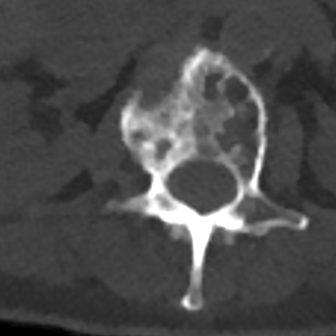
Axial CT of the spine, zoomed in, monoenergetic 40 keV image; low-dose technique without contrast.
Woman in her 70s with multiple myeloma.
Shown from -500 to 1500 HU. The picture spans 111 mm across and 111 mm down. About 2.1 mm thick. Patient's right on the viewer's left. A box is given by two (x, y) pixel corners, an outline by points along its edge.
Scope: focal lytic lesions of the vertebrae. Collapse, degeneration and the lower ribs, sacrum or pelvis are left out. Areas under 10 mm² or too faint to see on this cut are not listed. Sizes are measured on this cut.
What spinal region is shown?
The slice lies in the lumbar spine.
Vertebra: (120, 49)-(307, 309).
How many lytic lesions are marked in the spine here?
Three focal lytic lesions.
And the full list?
Focal lytic lesion, 0.7 x 0.4 cm, at (156, 141)-(170, 158).
Focal lytic lesion, 2.4 x 1.4 cm, seen as 3 separate areas, of which the first was measured, outline (247, 103) (253, 103) (257, 107) (257, 127) (254, 131) (257, 154) (251, 174) (244, 176) (240, 173) (240, 167) (246, 163) (246, 157) (241, 154) (240, 145) (234, 144) (227, 152) (215, 135) (224, 131) (223, 124) (229, 118) (235, 115) (242, 116), outline (233, 76) (248, 89) (245, 98) (236, 104) (232, 104) (226, 95) (226, 80) and outline (212, 73) (221, 74) (216, 83) (218, 95) (213, 99) (207, 99) (203, 96) (205, 77).
Focal lytic lesion, 0.9 x 0.5 cm, at (246, 206)-(272, 223).